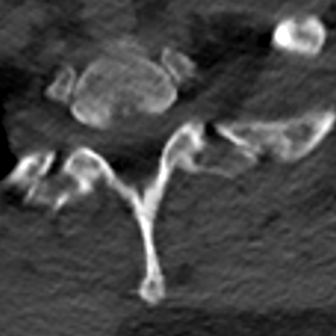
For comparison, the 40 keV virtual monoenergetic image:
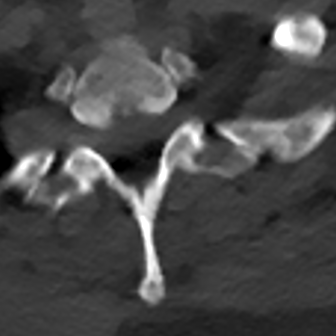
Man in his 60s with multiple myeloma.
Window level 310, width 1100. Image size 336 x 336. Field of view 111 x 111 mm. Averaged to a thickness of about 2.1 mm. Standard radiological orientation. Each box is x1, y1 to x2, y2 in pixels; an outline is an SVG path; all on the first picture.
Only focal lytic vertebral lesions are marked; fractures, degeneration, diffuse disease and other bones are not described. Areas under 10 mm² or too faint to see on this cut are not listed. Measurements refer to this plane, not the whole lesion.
First image: spine CT, axial close-up, conventional reconstruction; non-contrast, dual-layer spectral CT.
Thoracic spine.
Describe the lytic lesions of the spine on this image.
No lytic lesion was outlined on this cut.